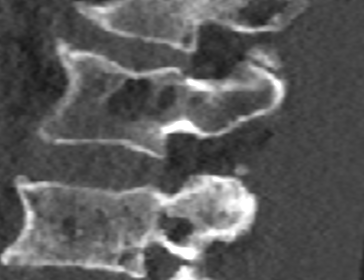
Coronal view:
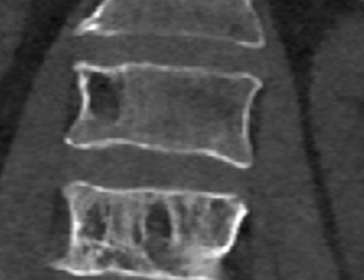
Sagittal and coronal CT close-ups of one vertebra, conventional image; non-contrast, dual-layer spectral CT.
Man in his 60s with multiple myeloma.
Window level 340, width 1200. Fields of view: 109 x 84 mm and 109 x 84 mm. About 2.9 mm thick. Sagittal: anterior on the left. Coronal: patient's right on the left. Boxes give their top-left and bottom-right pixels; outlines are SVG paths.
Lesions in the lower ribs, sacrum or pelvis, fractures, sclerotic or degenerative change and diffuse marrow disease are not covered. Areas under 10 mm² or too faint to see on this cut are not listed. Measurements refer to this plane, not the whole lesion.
Lumbar spine.
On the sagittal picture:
| Label | Size on this cut | Position |
|---|---|---|
| osteolytic lesion | partly shown | x1=239 y1=0 x2=286 y2=24 |
| osteolytic lesion | 21 x 12 mm | x1=108 y1=79 x2=176 y2=120 |
| osteolytic lesion | 8 x 7 mm | x1=164 y1=218 x2=189 y2=240 |
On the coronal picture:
| Label | Size on this cut | Position |
|---|---|---|
| osteolytic lesion | 16 x 9 mm | x1=90 y1=72 x2=121 y2=119 |
| osteolytic lesion | 10 x 6 mm | x1=84 y1=207 x2=105 y2=239 |
| osteolytic lesion | 6 x 3 mm | x1=100 y1=252 x2=119 y2=264 |
| osteolytic lesion | 20 x 12 mm | outline M154 204L161 205L170 219L167 256L173 261L171 269L154 262L149 257L145 243L137 241L132 233L137 229L143 240L151 236L145 220Z |
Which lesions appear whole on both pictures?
Sagittal x1=108 y1=79 x2=176 y2=120 matches coronal x1=90 y1=72 x2=121 y2=119; AP 20 mm, transverse 9 mm, craniocaudal 14 mm.